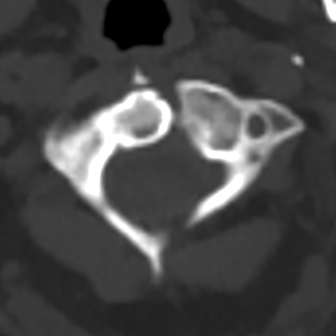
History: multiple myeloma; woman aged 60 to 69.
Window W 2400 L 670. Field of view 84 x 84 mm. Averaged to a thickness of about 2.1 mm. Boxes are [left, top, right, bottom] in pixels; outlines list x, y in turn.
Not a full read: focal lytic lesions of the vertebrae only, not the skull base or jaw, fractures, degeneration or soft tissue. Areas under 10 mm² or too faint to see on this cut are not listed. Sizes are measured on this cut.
Transverse CT image centered on the spine, 40 keV virtual monoenergetic image; non-contrast, dual-layer spectral CT.
Levels in the slice: C1 and C2.
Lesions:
No lytic lesion is recorded on this cut.